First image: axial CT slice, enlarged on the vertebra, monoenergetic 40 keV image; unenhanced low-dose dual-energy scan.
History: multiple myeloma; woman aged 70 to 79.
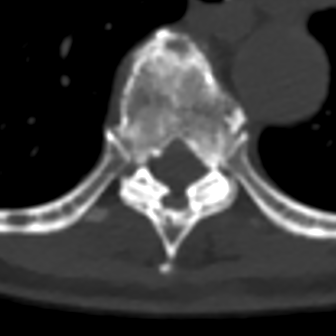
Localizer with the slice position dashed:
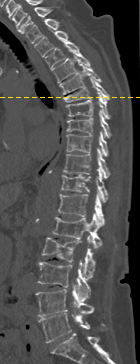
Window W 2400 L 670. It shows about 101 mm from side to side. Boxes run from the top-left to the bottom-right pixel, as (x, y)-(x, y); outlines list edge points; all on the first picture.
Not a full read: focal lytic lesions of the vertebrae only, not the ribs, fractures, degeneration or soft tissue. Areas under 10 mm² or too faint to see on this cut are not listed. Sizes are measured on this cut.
Levels in the slice: T6 and T7.
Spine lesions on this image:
No lytic lesion was outlined on this cut.